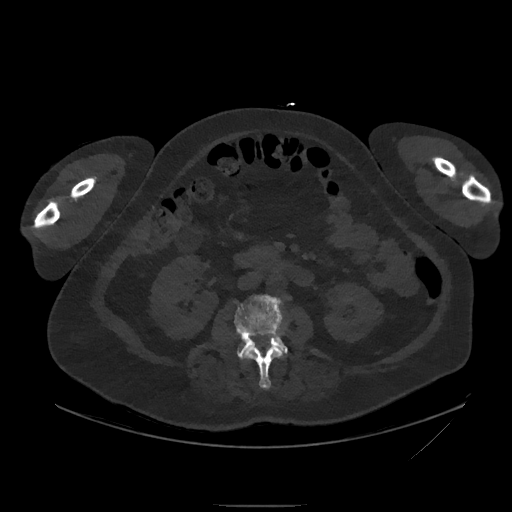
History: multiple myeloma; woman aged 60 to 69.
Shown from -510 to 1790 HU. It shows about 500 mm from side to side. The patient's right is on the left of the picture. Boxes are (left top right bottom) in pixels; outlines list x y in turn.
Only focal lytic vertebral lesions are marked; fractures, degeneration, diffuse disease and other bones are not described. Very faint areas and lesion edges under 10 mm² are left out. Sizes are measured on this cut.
Transverse CT image of the body, monoenergetic 40 keV image; non-contrast, dual-layer spectral CT.
The slice lies in the lumbar spine.
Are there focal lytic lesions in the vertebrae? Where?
- Focal lytic lesion, 2.1 x 0.8 cm, at (239 300 249 320).
- Focal lytic lesion, 0.6 x 0.4 cm, seen as 2 separate areas, of which the first was measured, (252 301 256 305) and (258 303 261 307).